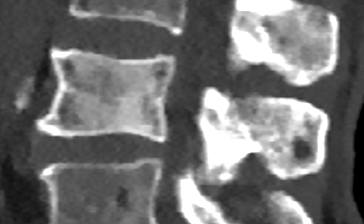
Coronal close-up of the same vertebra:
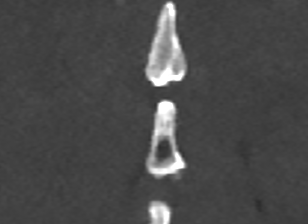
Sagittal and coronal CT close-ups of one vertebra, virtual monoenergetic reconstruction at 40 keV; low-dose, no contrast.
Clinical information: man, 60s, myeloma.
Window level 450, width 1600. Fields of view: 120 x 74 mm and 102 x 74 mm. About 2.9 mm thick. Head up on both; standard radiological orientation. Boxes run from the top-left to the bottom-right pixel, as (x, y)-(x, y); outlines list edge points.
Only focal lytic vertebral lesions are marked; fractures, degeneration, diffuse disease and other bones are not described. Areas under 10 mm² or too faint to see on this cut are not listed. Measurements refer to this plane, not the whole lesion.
Lumbar spine.
Centered on L3. Neighbors in view: L2 and L4.
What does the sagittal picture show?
Focal osteolytic lesion, 0.7 x 0.4 cm, at (295, 139)-(308, 159).
Focal osteolytic lesion, 0.7 x 0.4 cm, at (117, 188)-(128, 207).
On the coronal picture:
Focal osteolytic lesion, 0.7 x 0.4 cm, at (158, 140)-(171, 159).
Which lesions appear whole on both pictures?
The lesion at (295, 139)-(308, 159) (sagittal) is the one at (158, 140)-(171, 159) (coronal): 4 mm front to back, 4 mm side to side, 7 mm tall.